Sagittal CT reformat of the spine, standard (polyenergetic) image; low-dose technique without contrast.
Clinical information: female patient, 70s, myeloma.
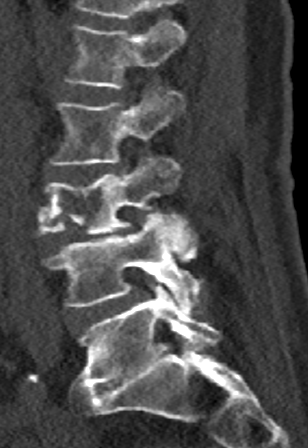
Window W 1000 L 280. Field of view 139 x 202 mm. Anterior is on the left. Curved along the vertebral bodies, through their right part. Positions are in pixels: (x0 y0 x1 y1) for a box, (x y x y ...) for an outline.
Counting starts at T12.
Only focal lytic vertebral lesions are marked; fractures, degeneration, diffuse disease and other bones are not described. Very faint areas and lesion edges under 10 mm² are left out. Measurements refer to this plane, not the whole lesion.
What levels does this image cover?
Vertebrae in view: T12 to L5.
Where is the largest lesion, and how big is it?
19 mm lytic lesion, in 2 parts (size of the first), outline (63 190 68 191 77 198 82 197 85 199 92 195 98 196 100 203 98 212 92 217 89 217 86 214 76 213 71 209 65 209 65 207 60 204) and (52 215 87 231).
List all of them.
- 15 mm lytic lesion, outline (95 123 100 123 111 136 111 145 107 150 102 150 99 147 98 139 94 141 91 141 89 138 85 140 82 139 80 134 86 133 88 131 85 128 87 127 92 129).
- 11 mm lytic lesion, at (139 115 161 129).
- 19 mm lytic lesion, in 2 parts (size of the first), outline (63 190 68 191 77 198 82 197 85 199 92 195 98 196 100 203 98 212 92 217 89 217 86 214 76 213 71 209 65 209 65 207 60 204) and (52 215 87 231).